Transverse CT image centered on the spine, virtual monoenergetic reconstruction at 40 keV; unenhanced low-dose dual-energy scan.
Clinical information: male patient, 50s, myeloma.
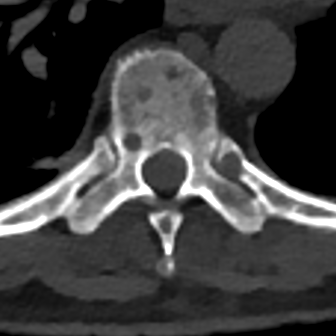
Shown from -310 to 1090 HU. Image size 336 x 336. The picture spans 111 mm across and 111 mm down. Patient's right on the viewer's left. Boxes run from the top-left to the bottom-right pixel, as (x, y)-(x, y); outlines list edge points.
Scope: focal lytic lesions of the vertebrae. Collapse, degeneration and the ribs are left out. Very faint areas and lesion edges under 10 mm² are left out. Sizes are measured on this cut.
The slice lies in the thoracic spine.
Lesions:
Focal osteolytic lesion, 6 mm, at (124, 133)-(141, 150).
Focal osteolytic lesion, 5 mm, at (137, 87)-(149, 100).
Focal osteolytic lesion, 6 mm, at (165, 65)-(182, 79).
Focal osteolytic lesion, 13 mm, at (192, 90)-(206, 129).